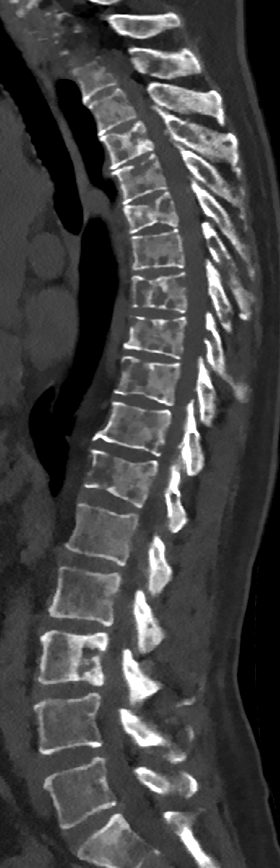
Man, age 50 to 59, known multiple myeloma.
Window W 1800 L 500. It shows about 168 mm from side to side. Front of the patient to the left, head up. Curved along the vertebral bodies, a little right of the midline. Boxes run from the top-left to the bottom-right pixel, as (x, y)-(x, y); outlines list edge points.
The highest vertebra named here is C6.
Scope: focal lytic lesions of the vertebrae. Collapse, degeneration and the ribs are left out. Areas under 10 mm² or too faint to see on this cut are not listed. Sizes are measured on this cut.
Sagittal CT reformat of the spine, 40 keV virtual monoenergetic image; non-contrast, dual-layer spectral CT.
Levels shown: C6 to L5.
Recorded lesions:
Partly shown lytic lesion, in 2 parts, outline (42, 0) (56, 0) (65, 11) (54, 14) (54, 25) (60, 25) (63, 17) (79, 16) (88, 27) (96, 30) (100, 44) (95, 51) (102, 52) (95, 58) (107, 65) (95, 64) (97, 62) (91, 60) (79, 66) (76, 62) (79, 59) (70, 57) (67, 73) (76, 80) (53, 71) (51, 63) (27, 43) (33, 33) (23, 24) (26, 12) and (105, 68)-(112, 72).
14 mm lytic lesion, in 2 parts (size of the first), (109, 140)-(127, 160) and (130, 133)-(141, 144).
17 mm lytic lesion, at (130, 160)-(154, 175).
8 mm lytic lesion, at (138, 184)-(151, 191).
9 mm lytic lesion, at (159, 199)-(169, 213).
11 mm lytic lesion, at (138, 247)-(145, 263).
7 mm lytic lesion, at (159, 257)-(170, 263).
16 mm lytic lesion, in 2 parts (size of the first), (152, 287)-(174, 307) and (133, 281)-(149, 305).
7 mm lytic lesion, at (177, 278)-(186, 286).
9 mm lytic lesion, in 5 parts (size of the first), (164, 322)-(178, 328), (163, 345)-(171, 352), (145, 320)-(151, 328), (148, 344)-(159, 347) and (157, 338)-(164, 343).
5 mm lytic lesion, at (123, 360)-(130, 367).
19 mm lytic lesion, at (127, 363)-(147, 391).
7 mm lytic lesion, at (120, 421)-(129, 431).
11 mm lytic lesion, at (140, 413)-(156, 427).
8 mm lytic lesion, at (146, 439)-(156, 448).
20 mm lytic lesion, at (89, 456)-(113, 486).
8 mm lytic lesion, at (126, 490)-(139, 498).
5 mm lytic lesion, at (172, 494)-(176, 501).
11 mm lytic lesion, in 2 parts (size of the first), (82, 646)-(98, 659) and (77, 662)-(94, 676).